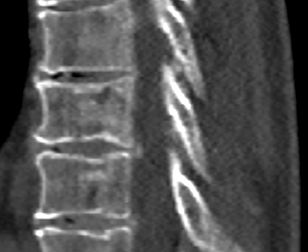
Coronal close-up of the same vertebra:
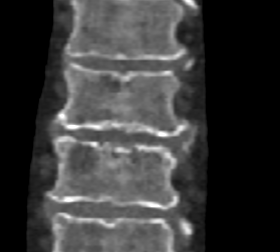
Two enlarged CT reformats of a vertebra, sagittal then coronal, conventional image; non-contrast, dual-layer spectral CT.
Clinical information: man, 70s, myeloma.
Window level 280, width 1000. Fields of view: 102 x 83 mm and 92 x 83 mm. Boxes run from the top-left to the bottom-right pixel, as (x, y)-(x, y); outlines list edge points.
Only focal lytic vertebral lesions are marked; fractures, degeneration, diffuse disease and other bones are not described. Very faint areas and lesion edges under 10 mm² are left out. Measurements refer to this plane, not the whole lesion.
Thoracic spine.
Centered on T8. Also in view: T7, T9 and T10.
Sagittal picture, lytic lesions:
6 x 4 mm focal osteolytic lesion, at (50, 99)-(63, 115). Focal osteolytic lesion, 7 x 4 mm, at (94, 86)-(109, 103). Focal osteolytic lesion, 8 x 3 mm, at (87, 186)-(97, 207).
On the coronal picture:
Focal osteolytic lesion, 7 x 4 mm, at (104, 75)-(119, 92). Focal osteolytic lesion, 10 x 9 mm, at (70, 146)-(96, 172).
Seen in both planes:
The lesion at (94, 86)-(109, 103) (sagittal) is the one at (104, 75)-(119, 92) (coronal): 5 mm front to back, 5 mm side to side, 6 mm tall.